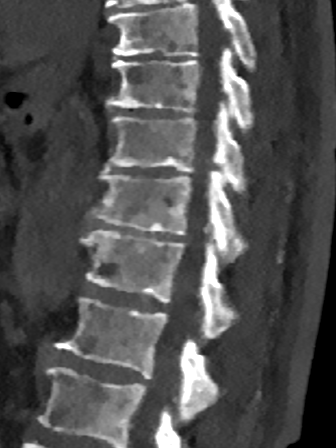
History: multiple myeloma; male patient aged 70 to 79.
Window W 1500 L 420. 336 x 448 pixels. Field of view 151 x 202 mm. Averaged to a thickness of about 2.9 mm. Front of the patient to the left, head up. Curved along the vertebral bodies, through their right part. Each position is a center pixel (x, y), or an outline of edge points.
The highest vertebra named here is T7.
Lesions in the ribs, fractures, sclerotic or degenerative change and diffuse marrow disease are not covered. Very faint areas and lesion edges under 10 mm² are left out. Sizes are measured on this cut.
Spine CT, sagittal reformat, virtual monoenergetic reconstruction at 40 keV; low-dose technique without contrast.
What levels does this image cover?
Vertebrae in view: T7 to L2.
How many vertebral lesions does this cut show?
Six osteolytic lesions.
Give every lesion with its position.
6 mm osteolytic lesion, in 2 parts (size of the first), center (143, 21) and center (143, 32).
5 mm osteolytic lesion, at center (172, 46).
9 mm osteolytic lesion, at center (135, 74).
5 mm osteolytic lesion, at center (169, 100).
5 mm osteolytic lesion, at center (176, 72).
9 mm osteolytic lesion, at center (108, 269).